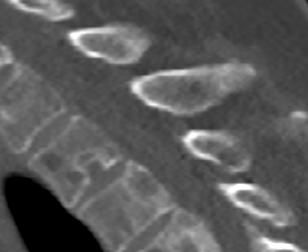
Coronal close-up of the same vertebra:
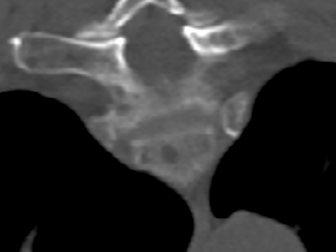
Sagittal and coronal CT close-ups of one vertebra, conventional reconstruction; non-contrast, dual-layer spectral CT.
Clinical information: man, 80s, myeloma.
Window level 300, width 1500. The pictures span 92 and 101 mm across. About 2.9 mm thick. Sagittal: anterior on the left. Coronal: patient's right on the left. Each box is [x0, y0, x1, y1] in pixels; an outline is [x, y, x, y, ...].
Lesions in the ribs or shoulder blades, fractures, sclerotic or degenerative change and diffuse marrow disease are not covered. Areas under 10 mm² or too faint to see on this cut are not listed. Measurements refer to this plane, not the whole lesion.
The pictures show the cervical and thoracic spine.
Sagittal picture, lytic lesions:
- 6 x 5 mm osteolytic lesion, at [41, 154, 59, 170].
- 5 x 4 mm osteolytic lesion, at [67, 170, 82, 183].
- 7 x 5 mm osteolytic lesion, at [133, 178, 154, 195].
- Partly shown osteolytic lesion, at [181, 242, 196, 251].
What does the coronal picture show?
6 x 5 mm osteolytic lesion, at [161, 146, 176, 163].
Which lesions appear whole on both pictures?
Sagittal [41, 154, 59, 170] matches coronal [161, 146, 176, 163].